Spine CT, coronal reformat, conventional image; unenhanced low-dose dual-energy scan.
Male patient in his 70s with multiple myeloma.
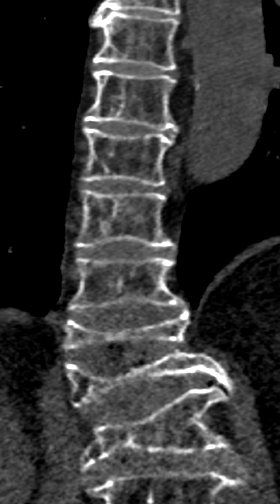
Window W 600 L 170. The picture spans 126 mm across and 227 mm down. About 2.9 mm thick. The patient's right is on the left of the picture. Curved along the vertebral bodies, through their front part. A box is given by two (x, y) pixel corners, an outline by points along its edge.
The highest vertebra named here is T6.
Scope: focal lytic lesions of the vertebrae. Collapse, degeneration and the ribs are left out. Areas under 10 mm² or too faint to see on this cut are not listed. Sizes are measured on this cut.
Vertebrae in view: T6 to L3.
Levels:
T6: (97, 0)-(179, 17); T7: (93, 12)-(177, 69); T8: (85, 71)-(175, 129); T9: (82, 128)-(171, 185); T10: (76, 191)-(172, 246); T11: (69, 258)-(182, 308); T12: (63, 311)-(189, 347); L1: (65, 351)-(231, 406); L2: (82, 387)-(226, 467); L3: (90, 473)-(239, 503)
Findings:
Lytic lesion, partly shown, at (154, 0)-(162, 6). Lytic lesion, 17 by 8 mm, in 2 parts (size of the first), (148, 28)-(166, 64) and (113, 31)-(126, 49). Lytic lesion, 19 by 7 mm, in 2 parts (size of the first), (100, 76)-(118, 116) and (138, 88)-(161, 113). Lytic lesion, 16 by 14 mm, in 3 parts (size of the first), (108, 142)-(142, 173), (91, 138)-(107, 174) and (147, 139)-(157, 172). 18 by 7 mm lytic lesion, outline (89, 197) (92, 197) (94, 201) (93, 204) (103, 214) (96, 219) (99, 223) (99, 234) (96, 237) (89, 231) (89, 226) (92, 221) (89, 213) (89, 203) (87, 201) (87, 198). Lytic lesion, 20 by 10 mm, outline (150, 217) (153, 218) (155, 223) (152, 238) (147, 238) (144, 232) (111, 233) (113, 222) (120, 223) (122, 228) (130, 227) (135, 229) (137, 225) (143, 227) (149, 221). 7 by 5 mm lytic lesion, at (85, 274)-(96, 288). 14 by 11 mm lytic lesion, at (124, 268)-(154, 294). 12 by 4 mm lytic lesion, at (74, 377)-(87, 401). Lytic lesion, 6 by 4 mm, at (89, 446)-(100, 457). 10 by 9 mm lytic lesion, in 2 parts (size of the first), (182, 427)-(201, 446) and (141, 425)-(155, 431). Lytic lesion, partly shown, in 3 parts, (182, 480)-(209, 503), (115, 485)-(146, 503) and (160, 490)-(174, 503).
Total: twelve lytic lesions.